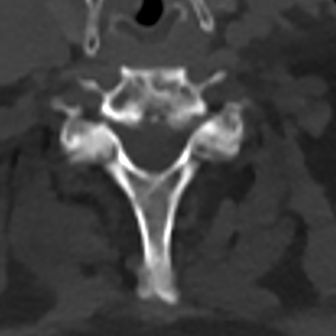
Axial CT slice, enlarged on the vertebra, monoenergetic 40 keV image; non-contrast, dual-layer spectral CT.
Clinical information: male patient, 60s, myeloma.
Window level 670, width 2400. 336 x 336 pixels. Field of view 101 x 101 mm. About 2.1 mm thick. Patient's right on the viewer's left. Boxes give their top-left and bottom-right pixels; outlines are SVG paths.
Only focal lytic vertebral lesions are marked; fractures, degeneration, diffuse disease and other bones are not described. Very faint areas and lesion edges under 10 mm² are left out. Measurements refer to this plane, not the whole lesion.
Region: cervical spine.
Findings:
[{"label": "osteolytic lesion", "size": "10 x 4 mm", "location": "outline M129 84L136 90L134 97L114 111L112 98Z"},
{"label": "osteolytic lesion", "size": "7 x 3 mm", "location": "x1=155 y1=81 x2=177 y2=91"}]